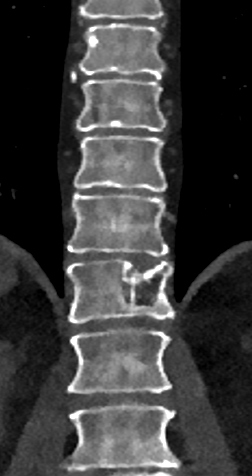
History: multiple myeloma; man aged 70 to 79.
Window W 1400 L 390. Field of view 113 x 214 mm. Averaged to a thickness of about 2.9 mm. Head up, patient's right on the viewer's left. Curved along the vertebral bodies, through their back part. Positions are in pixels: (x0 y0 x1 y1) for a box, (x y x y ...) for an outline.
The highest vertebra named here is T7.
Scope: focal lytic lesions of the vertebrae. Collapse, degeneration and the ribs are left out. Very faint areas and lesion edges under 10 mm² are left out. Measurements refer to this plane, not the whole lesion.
Spine CT, coronal reformat, 40 keV virtual monoenergetic image; low-dose, no contrast.
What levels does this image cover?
Vertebrae in view: T7 to L2.
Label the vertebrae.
T7: (81 0 162 18)
T8: (79 24 165 76)
T9: (77 80 167 130)
T10: (72 137 165 191)
T11: (68 195 167 254)
T12: (66 260 173 322)
L1: (68 331 171 392)
L2: (65 406 180 469)
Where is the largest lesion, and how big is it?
Focal lytic lesion, 17 by 9 mm, at (136 274 160 305).
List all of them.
- Focal lytic lesion, 8 by 3 mm, at (92 106 99 122).
- Focal lytic lesion, 5 by 3 mm, at (150 206 158 216).
- Focal lytic lesion, 17 by 9 mm, at (136 274 160 305).